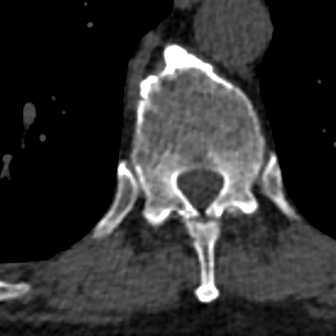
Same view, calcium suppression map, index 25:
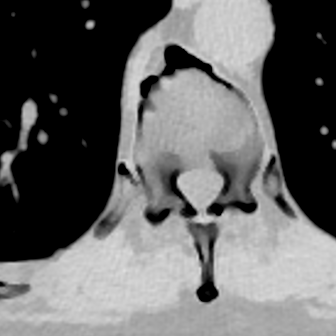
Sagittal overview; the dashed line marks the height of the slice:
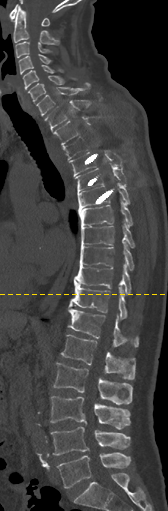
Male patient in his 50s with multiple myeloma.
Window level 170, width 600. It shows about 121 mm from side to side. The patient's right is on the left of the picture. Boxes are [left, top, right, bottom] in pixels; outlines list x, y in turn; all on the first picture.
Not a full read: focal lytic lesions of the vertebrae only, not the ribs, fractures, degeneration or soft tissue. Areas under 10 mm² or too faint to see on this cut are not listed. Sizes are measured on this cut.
Top picture: axial CT slice, enlarged on the vertebra, standard (polyenergetic) image; unenhanced low-dose dual-energy scan.
The slice cuts parts of T10 and T11.
Vertebra: [133, 46, 264, 223].
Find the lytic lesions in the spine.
No lytic lesion was outlined on this cut.